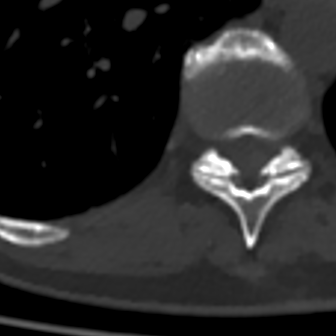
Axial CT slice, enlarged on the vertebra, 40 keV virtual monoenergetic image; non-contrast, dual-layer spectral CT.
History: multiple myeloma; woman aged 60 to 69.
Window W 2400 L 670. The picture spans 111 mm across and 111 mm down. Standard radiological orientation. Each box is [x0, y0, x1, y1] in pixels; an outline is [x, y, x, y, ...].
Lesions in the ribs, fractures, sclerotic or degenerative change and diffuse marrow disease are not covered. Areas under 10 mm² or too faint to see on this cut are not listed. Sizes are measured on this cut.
The slice lies in the thoracic spine.
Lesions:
No focal lytic lesion is marked on this image.